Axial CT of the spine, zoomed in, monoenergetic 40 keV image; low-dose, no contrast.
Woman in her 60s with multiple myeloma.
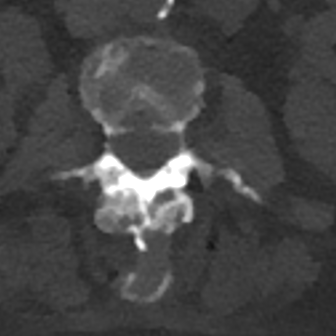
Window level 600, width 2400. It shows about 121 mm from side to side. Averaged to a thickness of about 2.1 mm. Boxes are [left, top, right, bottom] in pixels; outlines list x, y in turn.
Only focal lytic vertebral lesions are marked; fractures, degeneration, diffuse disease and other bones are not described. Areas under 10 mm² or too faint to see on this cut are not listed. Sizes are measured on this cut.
Region: lumbar spine.
The slice cuts parts of L2 and L3.
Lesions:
8 by 4 mm lytic lesion, at [100, 89, 112, 109].
Total: one lytic lesion.